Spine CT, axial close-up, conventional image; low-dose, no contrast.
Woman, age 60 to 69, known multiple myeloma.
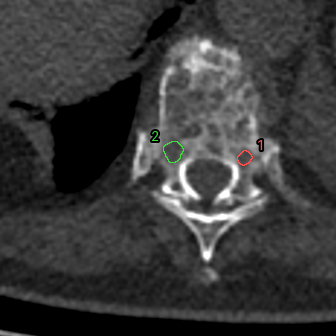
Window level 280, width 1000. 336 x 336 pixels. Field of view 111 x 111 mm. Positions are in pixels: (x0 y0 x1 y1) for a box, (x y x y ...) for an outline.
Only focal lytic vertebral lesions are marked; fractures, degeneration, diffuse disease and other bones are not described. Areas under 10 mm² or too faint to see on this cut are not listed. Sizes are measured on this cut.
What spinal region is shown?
The slice lies in the thoracic spine.
Levels in the slice: T10 and T11.
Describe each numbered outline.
1. Osteolytic lesion, 4 mm, at (238 151 251 164).
2. Osteolytic lesion, 7 mm, at (164 142 182 161).